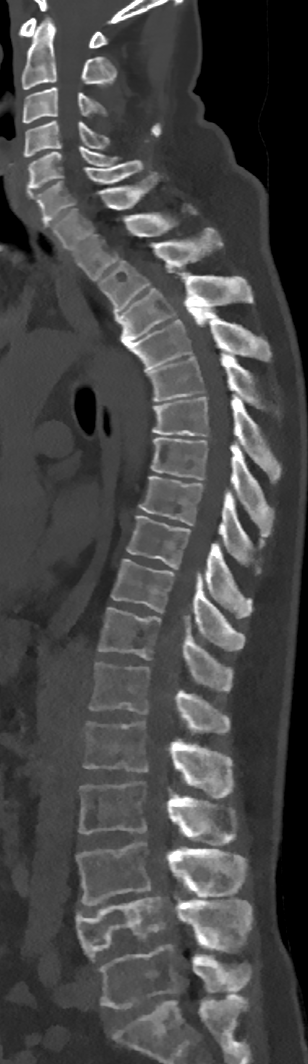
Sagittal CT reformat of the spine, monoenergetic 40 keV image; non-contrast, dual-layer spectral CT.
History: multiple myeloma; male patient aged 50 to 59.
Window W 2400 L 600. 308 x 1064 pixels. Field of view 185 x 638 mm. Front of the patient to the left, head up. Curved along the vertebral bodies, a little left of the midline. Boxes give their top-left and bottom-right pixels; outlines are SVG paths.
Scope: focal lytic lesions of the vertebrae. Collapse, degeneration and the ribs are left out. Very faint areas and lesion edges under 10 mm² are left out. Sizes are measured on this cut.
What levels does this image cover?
The image shows C1 to L5.
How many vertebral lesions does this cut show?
Eleven focal osteolytic lesions.
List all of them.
Focal osteolytic lesion, 0.4 x 0.3 cm, at x1=95 y1=261 x2=99 y2=267.
Focal osteolytic lesion, 0.7 x 0.6 cm, at x1=116 y1=271 x2=127 y2=281.
Focal osteolytic lesion, 0.9 x 0.5 cm, at x1=156 y1=301 x2=167 y2=311.
Focal osteolytic lesion, 1.3 x 0.6 cm, at x1=159 y1=444 x2=169 y2=464.
Focal osteolytic lesion, 0.8 x 0.5 cm, at x1=185 y1=460 x2=196 y2=469.
Focal osteolytic lesion, 0.6 x 0.5 cm, at x1=174 y1=505 x2=181 y2=512.
Focal osteolytic lesion, 1.2 x 0.7 cm, at x1=133 y1=629 x2=144 y2=647.
Focal osteolytic lesion, 1.9 x 0.9 cm, at x1=84 y1=800 x2=98 y2=829.
Focal osteolytic lesion, 2.8 x 1.0 cm, outline M115 910H119L124 914V921L122 923L107 925L100 924L96 928V933L92 938H87L84 935V932L91 929L95 924L101 922L108 913H111Z.
Focal osteolytic lesion, 1.5 x 1.2 cm, at x1=138 y1=910 x2=160 y2=932.
Focal osteolytic lesion, 2.1 x 0.9 cm, at x1=154 y1=956 x2=169 y2=989.